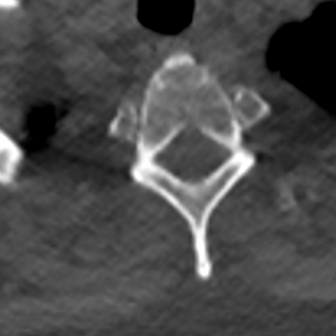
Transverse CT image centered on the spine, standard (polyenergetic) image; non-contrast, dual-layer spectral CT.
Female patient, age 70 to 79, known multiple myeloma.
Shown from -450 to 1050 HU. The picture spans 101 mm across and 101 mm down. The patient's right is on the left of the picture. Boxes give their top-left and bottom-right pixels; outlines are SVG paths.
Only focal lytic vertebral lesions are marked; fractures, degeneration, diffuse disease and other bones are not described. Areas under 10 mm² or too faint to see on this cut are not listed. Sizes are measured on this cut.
Region: thoracic spine.
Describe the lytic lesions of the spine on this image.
No lytic lesion is recorded on this cut.